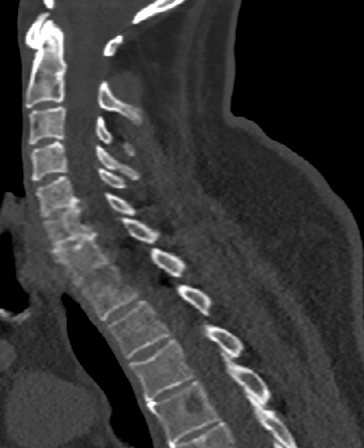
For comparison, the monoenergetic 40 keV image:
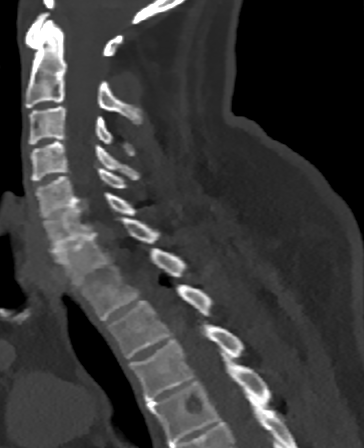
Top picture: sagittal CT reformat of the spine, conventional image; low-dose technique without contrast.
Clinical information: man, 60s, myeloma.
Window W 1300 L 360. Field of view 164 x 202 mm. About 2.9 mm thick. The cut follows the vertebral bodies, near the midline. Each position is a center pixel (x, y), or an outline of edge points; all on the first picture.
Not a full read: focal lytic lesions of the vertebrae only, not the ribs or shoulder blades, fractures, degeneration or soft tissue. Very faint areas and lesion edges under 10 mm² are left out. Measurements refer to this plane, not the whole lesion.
Levels shown: C1 to T5.
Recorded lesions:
Focal lytic lesion, 5 by 3 mm, at center (55, 90).
Focal lytic lesion, 9 by 8 mm, at center (193, 403).